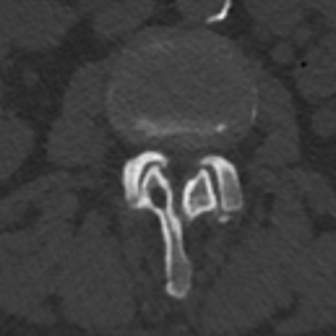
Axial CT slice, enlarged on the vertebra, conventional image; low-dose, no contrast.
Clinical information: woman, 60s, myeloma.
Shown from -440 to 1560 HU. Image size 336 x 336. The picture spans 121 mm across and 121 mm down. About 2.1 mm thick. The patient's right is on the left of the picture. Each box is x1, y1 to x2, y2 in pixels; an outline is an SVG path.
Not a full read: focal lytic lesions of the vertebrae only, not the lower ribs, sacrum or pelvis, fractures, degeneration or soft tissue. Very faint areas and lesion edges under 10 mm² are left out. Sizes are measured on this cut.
Lumbar spine.
Levels in the slice: L2 and L3.
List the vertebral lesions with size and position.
No focal lytic lesion is marked on this image.